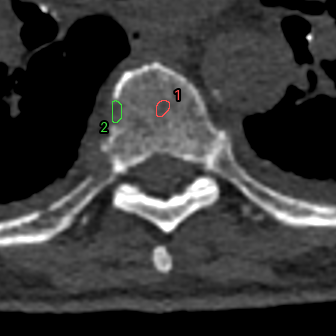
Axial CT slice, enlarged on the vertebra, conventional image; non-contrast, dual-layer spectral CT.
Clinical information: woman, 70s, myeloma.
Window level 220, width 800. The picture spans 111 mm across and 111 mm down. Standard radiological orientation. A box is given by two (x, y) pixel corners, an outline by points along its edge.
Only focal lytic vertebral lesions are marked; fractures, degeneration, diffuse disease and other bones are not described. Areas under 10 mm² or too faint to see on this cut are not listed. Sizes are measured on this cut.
The slice lies in the thoracic spine.
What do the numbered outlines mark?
1. 5 x 3 mm focal osteolytic lesion, at (157, 101)-(168, 115).
2. 7 x 2 mm focal osteolytic lesion, at (113, 101)-(120, 121).